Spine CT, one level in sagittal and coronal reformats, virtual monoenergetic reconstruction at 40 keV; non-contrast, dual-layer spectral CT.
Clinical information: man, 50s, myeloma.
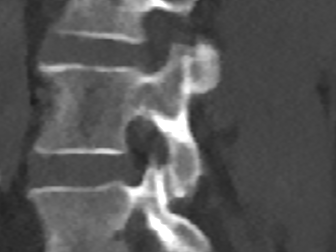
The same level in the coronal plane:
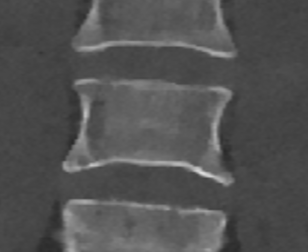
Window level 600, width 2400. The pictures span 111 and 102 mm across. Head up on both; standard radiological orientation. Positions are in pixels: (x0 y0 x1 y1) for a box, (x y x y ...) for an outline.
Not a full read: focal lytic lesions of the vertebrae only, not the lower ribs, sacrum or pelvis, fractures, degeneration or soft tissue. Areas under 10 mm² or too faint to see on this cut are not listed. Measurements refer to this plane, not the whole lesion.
Region: lumbar spine.
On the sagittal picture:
- 22 x 9 mm osteolytic lesion, outline (97 77 103 78 103 82 108 85 94 92 103 104 103 112 100 115 100 122 91 128 88 141 83 141 78 128 82 116 78 105 85 98 85 88).
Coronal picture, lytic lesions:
Partly shown osteolytic lesion, at (101 0 116 30).
17 x 5 mm osteolytic lesion, at (87 98 103 149).
5 x 2 mm osteolytic lesion, at (220 154 227 169).
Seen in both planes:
The lesion at (78 77 108 141) (sagittal) is the one at (87 98 103 149) (coronal): 10 mm front to back, 5 mm side to side, 21 mm tall.